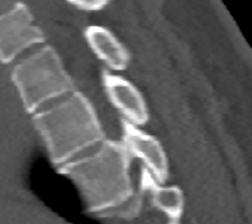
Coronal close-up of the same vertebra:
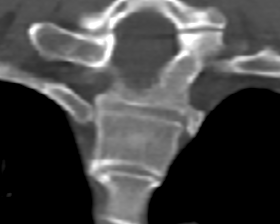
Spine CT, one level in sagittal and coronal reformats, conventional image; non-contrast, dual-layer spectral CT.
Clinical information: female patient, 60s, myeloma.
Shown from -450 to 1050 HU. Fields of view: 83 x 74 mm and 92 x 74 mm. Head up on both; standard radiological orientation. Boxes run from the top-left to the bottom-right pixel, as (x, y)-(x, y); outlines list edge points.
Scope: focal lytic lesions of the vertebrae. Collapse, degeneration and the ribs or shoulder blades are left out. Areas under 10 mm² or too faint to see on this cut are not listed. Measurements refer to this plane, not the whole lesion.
The pictures show the cervical and thoracic spine.
The pictures are centered on T2. Neighbors in view: C7, T1, T3 and T4.
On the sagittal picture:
No focal lytic lesion is marked on this image.
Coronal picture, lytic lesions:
No focal lytic lesion is marked on this image.